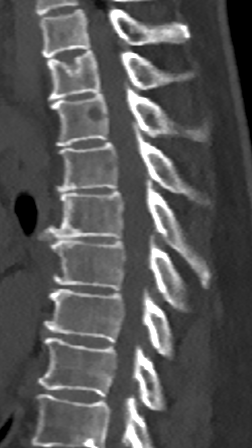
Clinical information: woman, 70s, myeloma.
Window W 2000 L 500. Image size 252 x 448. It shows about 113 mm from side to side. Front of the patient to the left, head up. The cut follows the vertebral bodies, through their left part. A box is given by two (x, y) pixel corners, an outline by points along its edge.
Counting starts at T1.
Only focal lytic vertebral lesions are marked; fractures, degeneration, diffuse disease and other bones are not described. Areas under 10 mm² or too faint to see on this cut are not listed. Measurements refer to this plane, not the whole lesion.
Spine CT, sagittal reformat, virtual monoenergetic reconstruction at 40 keV; unenhanced low-dose dual-energy scan.
Vertebrae in view: T1 to T10.
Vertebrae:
T1: (35, 0)-(141, 14); T2: (39, 10)-(189, 56); T3: (48, 51)-(172, 98); T4: (52, 91)-(205, 145); T5: (58, 141)-(199, 195); T6: (47, 183)-(207, 285); T7: (52, 240)-(185, 305); T8: (45, 289)-(172, 354); T9: (39, 339)-(162, 409); T10: (32, 394)-(152, 447)
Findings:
12 mm osteolytic lesion, at (120, 22)-(141, 40). Osteolytic lesion, 5 mm, at (58, 67)-(65, 77). 6 mm osteolytic lesion, at (85, 74)-(94, 86). 6 mm osteolytic lesion, at (89, 108)-(100, 118). 11 mm osteolytic lesion, at (71, 204)-(81, 227). 9 mm osteolytic lesion, at (52, 369)-(71, 383).
Total: six osteolytic lesions.